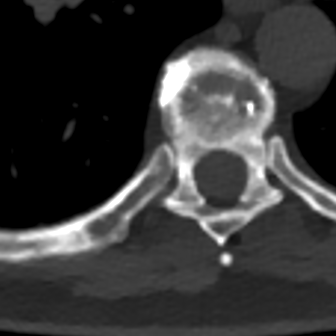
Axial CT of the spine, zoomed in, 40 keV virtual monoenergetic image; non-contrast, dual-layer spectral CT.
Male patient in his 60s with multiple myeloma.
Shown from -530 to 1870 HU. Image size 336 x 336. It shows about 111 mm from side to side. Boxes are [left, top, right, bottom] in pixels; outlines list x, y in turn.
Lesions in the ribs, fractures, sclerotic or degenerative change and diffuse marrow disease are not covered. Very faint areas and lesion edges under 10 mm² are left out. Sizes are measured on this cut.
The slice lies in the thoracic spine.
Levels in the slice: T7 and T8.
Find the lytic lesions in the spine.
No lytic lesion was outlined on this cut.